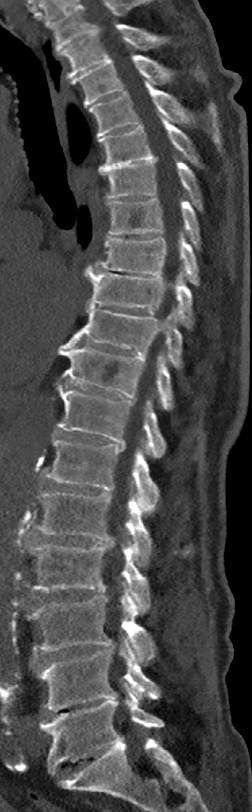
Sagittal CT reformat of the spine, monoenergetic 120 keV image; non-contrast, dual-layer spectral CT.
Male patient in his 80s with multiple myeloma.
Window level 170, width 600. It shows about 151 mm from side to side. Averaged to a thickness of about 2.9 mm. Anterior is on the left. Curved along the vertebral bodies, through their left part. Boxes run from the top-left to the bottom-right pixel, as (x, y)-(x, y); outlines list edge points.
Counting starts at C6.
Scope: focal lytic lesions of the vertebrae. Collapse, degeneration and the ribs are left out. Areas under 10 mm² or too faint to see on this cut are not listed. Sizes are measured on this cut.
Vertebrae in view: C6 to L5.
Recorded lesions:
| Label | Size on this cut | Position |
|---|---|---|
| osteolytic lesion | 14 x 8 mm | (129, 207)-(143, 227) |
| osteolytic lesion | 15 x 9 mm | (102, 362)-(118, 381) |